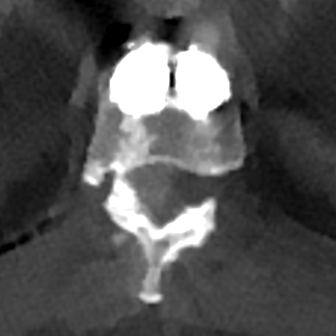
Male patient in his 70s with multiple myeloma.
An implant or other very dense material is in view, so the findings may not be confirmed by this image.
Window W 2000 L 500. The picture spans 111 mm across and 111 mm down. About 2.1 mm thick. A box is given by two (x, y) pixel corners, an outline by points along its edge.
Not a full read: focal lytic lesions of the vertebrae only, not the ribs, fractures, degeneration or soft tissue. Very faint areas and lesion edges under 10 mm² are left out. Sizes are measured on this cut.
Transverse CT image centered on the spine, virtual monoenergetic reconstruction at 40 keV; low-dose, no contrast.
Thoracic spine.
Vertebra: (85, 43)-(245, 228).
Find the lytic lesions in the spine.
No focal lytic lesion is marked on this image.